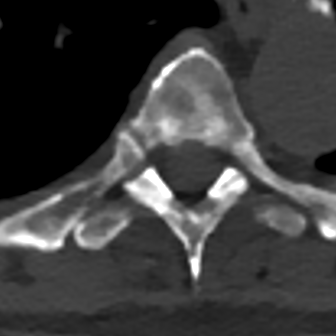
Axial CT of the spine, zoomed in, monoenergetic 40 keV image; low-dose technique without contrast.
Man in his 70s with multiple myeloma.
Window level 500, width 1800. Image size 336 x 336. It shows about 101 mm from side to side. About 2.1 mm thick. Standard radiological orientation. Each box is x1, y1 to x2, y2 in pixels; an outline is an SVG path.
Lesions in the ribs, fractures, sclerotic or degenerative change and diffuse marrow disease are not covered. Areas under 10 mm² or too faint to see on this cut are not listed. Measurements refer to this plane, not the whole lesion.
Thoracic spine.
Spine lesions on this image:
No lytic lesion is recorded on this cut.